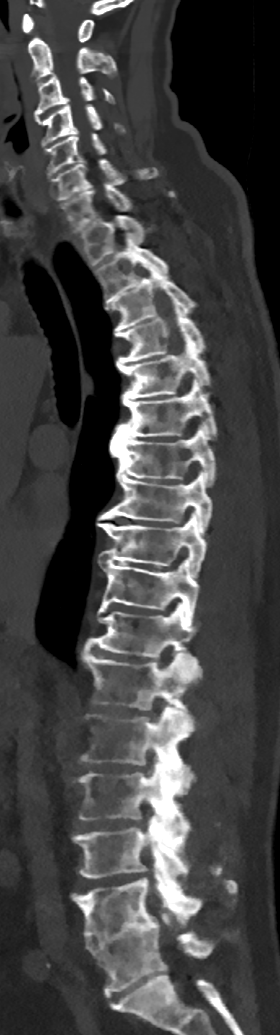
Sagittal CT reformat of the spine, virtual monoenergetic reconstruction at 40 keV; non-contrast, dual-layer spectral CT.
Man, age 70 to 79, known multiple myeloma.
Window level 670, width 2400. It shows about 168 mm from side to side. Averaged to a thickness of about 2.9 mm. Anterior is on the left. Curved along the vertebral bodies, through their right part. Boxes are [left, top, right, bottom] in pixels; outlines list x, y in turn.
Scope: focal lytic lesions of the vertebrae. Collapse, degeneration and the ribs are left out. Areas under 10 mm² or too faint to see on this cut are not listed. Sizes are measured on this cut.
The image shows C1 to L5.
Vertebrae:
C1: [22, 13, 94, 42]; C2: [29, 38, 115, 78]; C3: [35, 75, 114, 119]; C4: [37, 104, 124, 145]; C5: [47, 133, 106, 176]; C6: [52, 158, 158, 200]; C7: [61, 184, 130, 232]; T1: [81, 215, 143, 265]; T2: [95, 238, 168, 303]; T3: [110, 266, 194, 330]; T4: [117, 306, 205, 362]; T5: [117, 341, 209, 398]; T6: [113, 380, 216, 440]; T7: [110, 427, 215, 486]; T8: [100, 473, 212, 533]; T9: [99, 513, 205, 576]; T10: [99, 558, 199, 625]; T11: [84, 603, 200, 674]; T12: [84, 653, 200, 719]; L1: [81, 707, 192, 794]; L2: [79, 761, 189, 851]; L3: [73, 816, 221, 892]; L4: [71, 871, 236, 941]; L5: [87, 924, 211, 995]
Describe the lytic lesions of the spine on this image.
Osteolytic lesion, 5 by 3 mm, at [47, 86, 52, 93]. 13 by 5 mm osteolytic lesion, at [53, 114, 60, 135]. 11 by 6 mm osteolytic lesion, at [56, 146, 65, 163]. Osteolytic lesion, 6 by 5 mm, at [63, 175, 70, 183]. Osteolytic lesion, 6 by 5 mm, at [71, 203, 80, 211]. Osteolytic lesion, 17 by 9 mm, at [89, 231, 104, 258]. 6 by 5 mm osteolytic lesion, at [108, 284, 115, 292]. 10 by 8 mm osteolytic lesion, at [117, 259, 130, 274]. 5 by 4 mm osteolytic lesion, at [159, 337, 166, 345]. 12 by 9 mm osteolytic lesion, at [157, 362, 174, 378]. 5 by 3 mm osteolytic lesion, at [143, 427, 148, 433]. 12 by 6 mm osteolytic lesion, at [157, 404, 167, 422]. Osteolytic lesion, 6 by 4 mm, at [174, 403, 181, 410]. Osteolytic lesion, 18 by 6 mm, at [158, 446, 168, 475]. Osteolytic lesion, 9 by 7 mm, at [178, 449, 190, 460]. Osteolytic lesion, 7 by 5 mm, at [131, 619, 138, 629]. 6 by 3 mm osteolytic lesion, at [110, 693, 117, 700]. 7 by 4 mm osteolytic lesion, at [89, 718, 100, 724]. Osteolytic lesion, 13 by 5 mm, at [92, 777, 99, 798]. Osteolytic lesion, 6 by 4 mm, at [108, 945, 114, 953].
Total: 20 osteolytic lesions.